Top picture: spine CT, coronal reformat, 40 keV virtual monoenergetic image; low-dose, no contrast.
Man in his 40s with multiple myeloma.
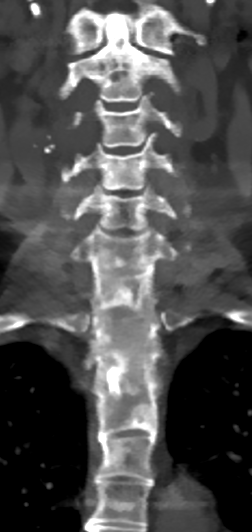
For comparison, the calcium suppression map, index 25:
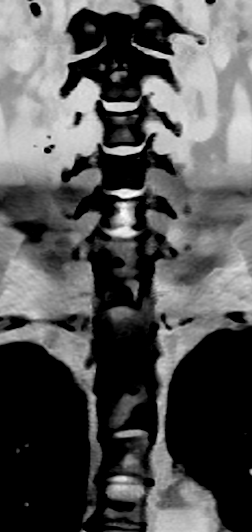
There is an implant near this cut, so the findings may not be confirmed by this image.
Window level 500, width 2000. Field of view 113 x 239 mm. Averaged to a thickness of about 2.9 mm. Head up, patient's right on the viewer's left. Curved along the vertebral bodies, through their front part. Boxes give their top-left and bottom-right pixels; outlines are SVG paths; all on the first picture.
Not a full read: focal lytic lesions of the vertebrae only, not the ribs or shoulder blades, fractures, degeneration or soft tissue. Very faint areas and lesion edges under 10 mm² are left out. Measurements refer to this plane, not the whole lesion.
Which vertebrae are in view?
Vertebrae in view: C1 to T6.
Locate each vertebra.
C1: x1=68 y1=6 x2=204 y2=53; C2: x1=60 y1=14 x2=173 y2=101; C3: x1=75 y1=98 x2=180 y2=146; C4: x1=62 y1=135 x2=172 y2=188; C5: x1=65 y1=189 x2=188 y2=230; C6: x1=71 y1=229 x2=176 y2=270; C7: x1=90 y1=266 x2=156 y2=310; T1: x1=90 y1=310 x2=160 y2=367; T2: x1=97 y1=360 x2=156 y2=404; T3: x1=98 y1=401 x2=158 y2=435; T4: x1=96 y1=436 x2=156 y2=481; T5: x1=88 y1=480 x2=151 y2=525; T6: x1=86 y1=525 x2=145 y2=531
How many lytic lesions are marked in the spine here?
One osteolytic lesion.
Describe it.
Osteolytic lesion, 8 by 4 mm, at x1=110 y1=71 x2=127 y2=81.